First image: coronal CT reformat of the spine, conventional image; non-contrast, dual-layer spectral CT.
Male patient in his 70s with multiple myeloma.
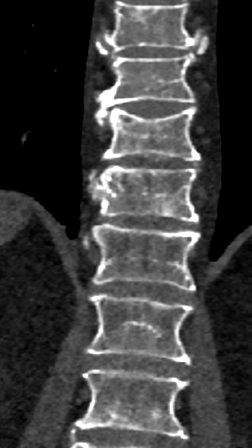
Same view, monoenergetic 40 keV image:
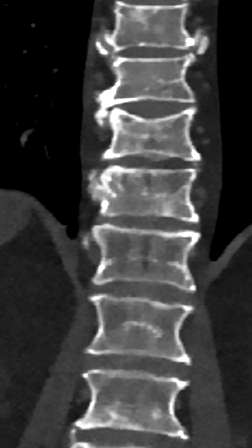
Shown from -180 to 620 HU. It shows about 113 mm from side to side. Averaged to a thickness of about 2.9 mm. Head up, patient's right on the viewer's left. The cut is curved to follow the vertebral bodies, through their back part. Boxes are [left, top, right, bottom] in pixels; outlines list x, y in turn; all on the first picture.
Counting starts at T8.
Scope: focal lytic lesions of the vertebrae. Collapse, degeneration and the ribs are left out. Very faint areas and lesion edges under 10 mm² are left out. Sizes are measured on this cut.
The image shows T8 to L2.
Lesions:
No lytic lesion was outlined on this cut.